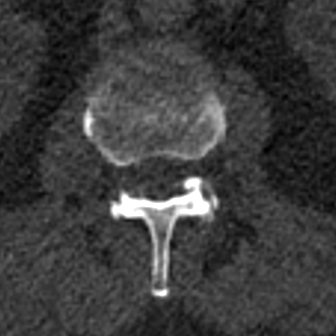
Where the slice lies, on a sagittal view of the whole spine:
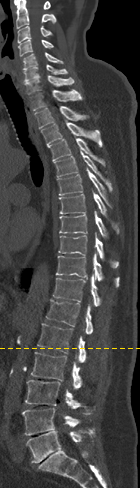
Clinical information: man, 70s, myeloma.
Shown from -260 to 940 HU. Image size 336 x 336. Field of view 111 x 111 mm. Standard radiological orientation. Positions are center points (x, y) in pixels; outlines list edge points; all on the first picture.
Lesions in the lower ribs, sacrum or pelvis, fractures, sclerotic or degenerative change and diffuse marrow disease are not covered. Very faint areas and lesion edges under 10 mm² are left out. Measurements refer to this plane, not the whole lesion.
First image: transverse CT image centered on the spine, conventional reconstruction; unenhanced low-dose dual-energy scan.
This is L1.
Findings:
No lytic lesion was outlined on this cut.